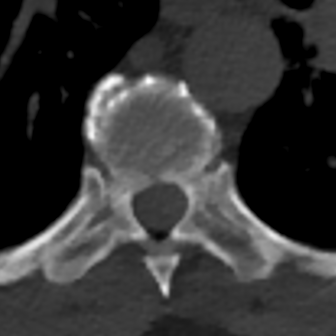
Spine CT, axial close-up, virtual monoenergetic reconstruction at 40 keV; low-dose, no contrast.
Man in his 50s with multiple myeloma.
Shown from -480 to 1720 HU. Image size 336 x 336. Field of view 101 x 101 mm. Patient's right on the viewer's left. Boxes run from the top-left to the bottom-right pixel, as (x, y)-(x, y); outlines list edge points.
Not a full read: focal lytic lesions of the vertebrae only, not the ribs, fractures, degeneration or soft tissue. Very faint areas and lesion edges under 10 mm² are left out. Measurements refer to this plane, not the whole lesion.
Thoracic spine.
The vertebra's cross-section is at (45, 77)-(272, 281).
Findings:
No lytic lesion is recorded on this cut.